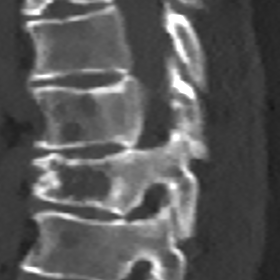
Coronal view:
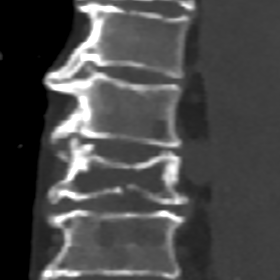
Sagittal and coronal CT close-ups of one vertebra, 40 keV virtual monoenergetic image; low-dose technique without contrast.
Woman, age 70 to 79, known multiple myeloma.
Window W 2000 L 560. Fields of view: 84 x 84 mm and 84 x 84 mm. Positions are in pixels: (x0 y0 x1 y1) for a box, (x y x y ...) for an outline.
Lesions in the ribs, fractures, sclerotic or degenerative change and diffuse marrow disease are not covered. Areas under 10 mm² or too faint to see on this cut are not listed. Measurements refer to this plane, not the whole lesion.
Thoracic spine.
The pictures are centered on T7. Neighbors in view: T5, T6, T8 and T9.
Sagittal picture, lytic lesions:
- 7 x 5 mm lytic lesion, at (63 123 84 140).
- 7 x 4 mm lytic lesion, at (81 95 94 116).
- 17 x 10 mm lytic lesion, at (57 165 107 200).
- 6 x 4 mm lytic lesion, at (60 231 77 248).
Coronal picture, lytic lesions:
- 6 x 4 mm lytic lesion, at (150 120 164 137).
- 30 x 9 mm lytic lesion, at (71 166 171 197).
- 21 x 9 mm lytic lesion, at (94 218 164 247).
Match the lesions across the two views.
The lesion at (63 123 84 140) (sagittal) is the one at (150 120 164 137) (coronal): 6 mm front to back, 4 mm side to side, 5 mm tall.
Sagittal (57 165 107 200) matches coronal (71 166 171 197); AP 15 mm, transverse 30 mm, craniocaudal 11 mm.
Sagittal (60 231 77 248) matches coronal (94 218 164 247); AP 5 mm, transverse 21 mm, craniocaudal 9 mm.